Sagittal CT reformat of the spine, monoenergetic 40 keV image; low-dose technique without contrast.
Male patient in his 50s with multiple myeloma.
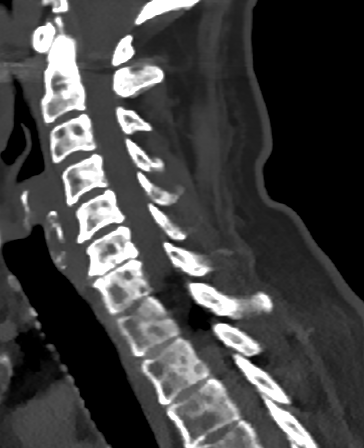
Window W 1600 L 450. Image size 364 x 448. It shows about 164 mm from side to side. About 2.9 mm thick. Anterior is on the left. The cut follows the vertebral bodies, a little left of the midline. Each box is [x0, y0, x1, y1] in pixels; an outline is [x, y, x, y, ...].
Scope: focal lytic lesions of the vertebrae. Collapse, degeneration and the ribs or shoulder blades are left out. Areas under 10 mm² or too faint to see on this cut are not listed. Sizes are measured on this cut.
The image shows C1 to T4.
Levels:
C1: [33, 23, 134, 65]; C2: [42, 21, 164, 120]; C3: [50, 108, 151, 161]; C4: [63, 139, 163, 203]; C5: [78, 173, 176, 241]; C6: [86, 205, 184, 274]; C7: [95, 242, 206, 312]; T1: [118, 282, 271, 355]; T2: [143, 323, 258, 404]; T3: [167, 359, 289, 447]; T4: [197, 401, 318, 447]
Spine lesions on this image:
7 mm lytic lesion, at [52, 76, 63, 91].
6 mm lytic lesion, at [73, 124, 82, 134].
10 mm lytic lesion, at [68, 169, 79, 190].
7 mm lytic lesion, at [101, 244, 115, 255].
9 mm lytic lesion, at [110, 284, 127, 302].
10 mm lytic lesion, at [124, 320, 140, 339].
8 mm lytic lesion, at [148, 327, 164, 335].
7 mm lytic lesion, in 2 parts (size of the first), [150, 360, 163, 375] and [162, 383, 170, 395].
18 mm lytic lesion, in 2 parts (size of the first), outline [205, 412, 212, 412, 218, 415, 218, 419, 216, 419, 205, 432, 200, 433, 195, 439, 190, 440, 190, 433, 179, 416, 182, 414, 188, 416, 201, 416] and [188, 400, 197, 407].